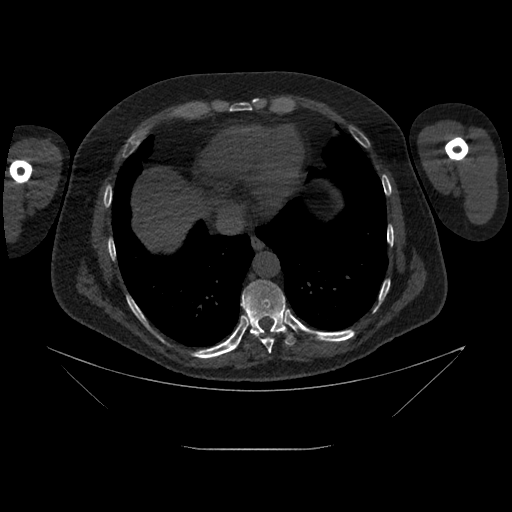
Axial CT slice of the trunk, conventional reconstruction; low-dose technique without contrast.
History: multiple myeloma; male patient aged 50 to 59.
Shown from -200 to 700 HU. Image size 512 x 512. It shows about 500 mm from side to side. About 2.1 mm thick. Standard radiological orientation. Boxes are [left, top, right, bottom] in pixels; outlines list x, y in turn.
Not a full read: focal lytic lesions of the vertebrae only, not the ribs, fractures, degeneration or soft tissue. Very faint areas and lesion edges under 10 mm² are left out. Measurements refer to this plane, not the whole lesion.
The slice lies in the thoracic spine.
Vertebra: [241, 280, 295, 344].
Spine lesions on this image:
No lytic lesion is recorded on this cut.